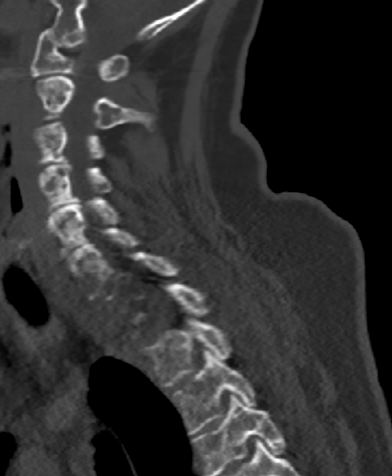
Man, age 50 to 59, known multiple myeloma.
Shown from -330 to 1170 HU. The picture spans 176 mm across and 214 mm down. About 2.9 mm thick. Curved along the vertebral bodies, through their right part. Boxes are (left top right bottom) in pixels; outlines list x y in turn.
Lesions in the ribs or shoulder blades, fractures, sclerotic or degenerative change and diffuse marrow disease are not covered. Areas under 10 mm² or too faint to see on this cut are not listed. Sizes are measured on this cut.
Sagittal CT reformat of the spine, standard (polyenergetic) image; low-dose technique without contrast.
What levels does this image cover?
Levels shown: C1 to T5.
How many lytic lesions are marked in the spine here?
Four osteolytic lesions.
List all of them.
0.6 x 0.3 cm osteolytic lesion, at (46 179 53 190).
6.1 x 3.7 cm osteolytic lesion, outline (115 270 120 270 116 276 130 276 158 289 177 313 172 322 175 328 161 333 152 344 137 343 153 362 159 385 124 359 107 354 83 334 74 318 75 306 70 303 75 300 66 289 77 287 83 273 105 282).
1.8 x 1.0 cm osteolytic lesion, outline (208 372 212 372 213 375 218 376 220 382 212 387 212 394 209 395 205 401 202 400 205 390 202 390 199 393 183 392 191 383 203 381).
0.9 x 0.6 cm osteolytic lesion, in 2 parts (size of the first), (206 434 219 450) and (233 447 240 454).